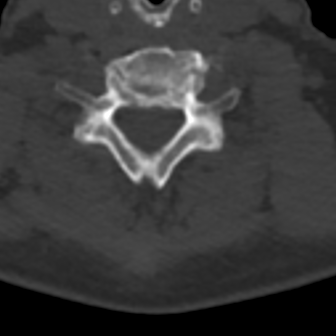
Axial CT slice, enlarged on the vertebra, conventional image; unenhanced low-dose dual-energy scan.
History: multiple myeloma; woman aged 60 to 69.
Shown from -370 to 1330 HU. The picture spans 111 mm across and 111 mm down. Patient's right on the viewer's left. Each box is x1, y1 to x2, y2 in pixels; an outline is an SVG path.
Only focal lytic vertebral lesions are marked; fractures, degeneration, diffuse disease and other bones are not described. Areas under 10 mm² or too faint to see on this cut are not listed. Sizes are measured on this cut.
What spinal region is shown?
Region: cervical spine.
The slice cuts parts of C6 and C7.
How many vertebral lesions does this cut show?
No lytic lesion is recorded on this cut.